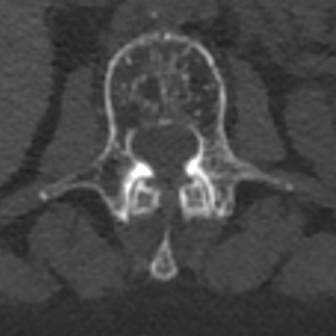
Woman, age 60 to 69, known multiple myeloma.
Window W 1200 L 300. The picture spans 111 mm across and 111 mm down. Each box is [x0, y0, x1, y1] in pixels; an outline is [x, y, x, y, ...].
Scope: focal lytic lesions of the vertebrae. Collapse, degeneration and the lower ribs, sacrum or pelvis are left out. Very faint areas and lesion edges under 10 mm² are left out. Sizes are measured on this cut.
Axial CT of the spine, zoomed in, virtual monoenergetic reconstruction at 80 keV; non-contrast, dual-layer spectral CT.
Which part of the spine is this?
The slice lies in the lumbar spine.
The vertebra's cross-section is at [40, 33, 293, 218].
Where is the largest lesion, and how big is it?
Lytic lesion, 2.7 x 1.8 cm, seen as 4 separate areas, of which the first was measured, outline [136, 48, 148, 48, 149, 59, 139, 76, 119, 85, 116, 91, 119, 101, 122, 104, 134, 102, 143, 110, 157, 112, 158, 105, 138, 90, 151, 75, 157, 78, 160, 100, 169, 114, 152, 121, 142, 121, 136, 127, 123, 127, 117, 122, 117, 114, 111, 104, 111, 76, 119, 64, 132, 63, 132, 52], [183, 51, 217, 135], [157, 45, 181, 53] and [173, 77, 184, 97].